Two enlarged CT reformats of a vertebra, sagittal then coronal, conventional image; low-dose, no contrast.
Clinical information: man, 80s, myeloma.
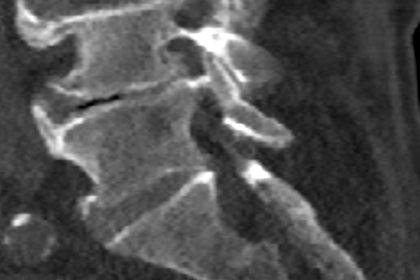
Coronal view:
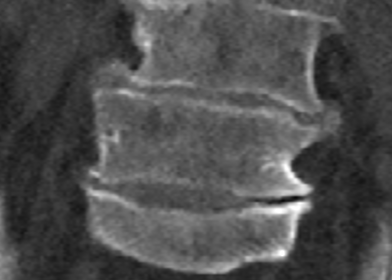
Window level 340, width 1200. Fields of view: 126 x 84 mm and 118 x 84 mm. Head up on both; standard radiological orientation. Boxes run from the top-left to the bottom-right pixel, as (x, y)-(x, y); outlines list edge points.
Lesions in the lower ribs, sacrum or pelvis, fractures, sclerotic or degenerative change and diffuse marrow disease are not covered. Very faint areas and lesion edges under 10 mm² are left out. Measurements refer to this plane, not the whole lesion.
Region: lumbar spine.
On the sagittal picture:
Focal osteolytic lesion, 8 by 5 mm, at (148, 110)-(169, 134).
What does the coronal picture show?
Focal osteolytic lesion, 9 by 5 mm, at (142, 109)-(160, 136).
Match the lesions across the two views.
Sagittal (148, 110)-(169, 134) matches coronal (142, 109)-(160, 136); AP 6 mm, transverse 6 mm, craniocaudal 8 mm.